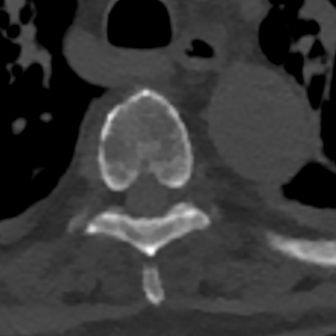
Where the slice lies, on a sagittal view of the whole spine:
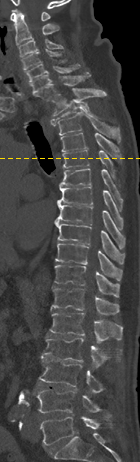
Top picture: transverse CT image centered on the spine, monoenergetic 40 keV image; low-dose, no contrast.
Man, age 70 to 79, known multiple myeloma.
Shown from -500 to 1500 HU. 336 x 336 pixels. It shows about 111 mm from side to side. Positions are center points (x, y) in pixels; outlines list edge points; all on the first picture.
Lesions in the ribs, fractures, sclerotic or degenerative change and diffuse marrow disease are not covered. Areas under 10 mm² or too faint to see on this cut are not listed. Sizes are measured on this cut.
Levels in the slice: T4 and T5.
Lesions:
[{"label": "focal osteolytic lesion", "size": "9 by 6 mm", "location": "center (114, 149)"}]